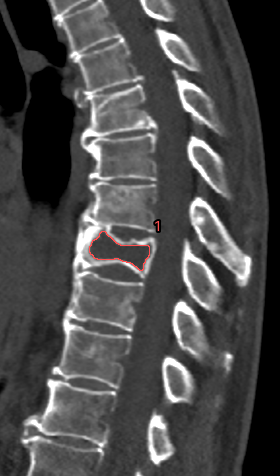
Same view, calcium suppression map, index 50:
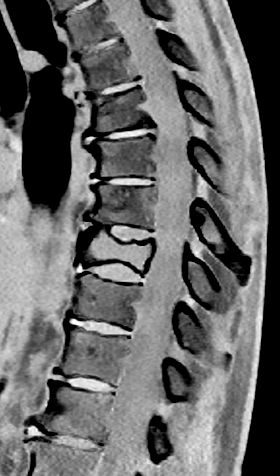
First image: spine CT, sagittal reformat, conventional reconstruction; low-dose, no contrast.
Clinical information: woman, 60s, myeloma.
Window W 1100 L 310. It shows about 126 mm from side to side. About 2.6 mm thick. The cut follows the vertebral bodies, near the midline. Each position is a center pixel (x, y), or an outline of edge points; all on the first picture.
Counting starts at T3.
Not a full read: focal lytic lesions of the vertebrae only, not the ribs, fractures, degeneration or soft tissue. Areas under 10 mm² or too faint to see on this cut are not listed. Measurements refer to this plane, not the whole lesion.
Vertebrae in view: T3 to L1.
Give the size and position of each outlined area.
1. Lytic lesion, 26 x 12 mm, outline (102, 232) (120, 246) (147, 246) (148, 254) (142, 263) (142, 268) (140, 269) (132, 262) (118, 257) (95, 257) (91, 253) (90, 247).